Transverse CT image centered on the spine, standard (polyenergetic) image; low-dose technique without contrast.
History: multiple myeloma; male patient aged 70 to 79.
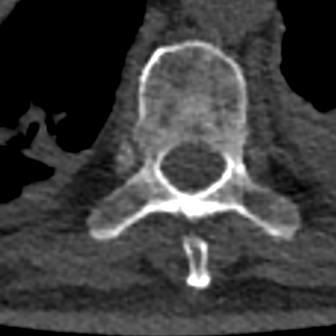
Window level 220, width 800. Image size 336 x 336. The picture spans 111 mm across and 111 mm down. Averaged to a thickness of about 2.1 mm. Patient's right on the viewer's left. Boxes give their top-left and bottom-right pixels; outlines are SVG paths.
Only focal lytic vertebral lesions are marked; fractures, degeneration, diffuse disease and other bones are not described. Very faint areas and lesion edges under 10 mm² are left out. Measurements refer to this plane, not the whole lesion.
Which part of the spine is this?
Thoracic spine.
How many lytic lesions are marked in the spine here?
Three focal lytic lesions.
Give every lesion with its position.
12 mm focal lytic lesion, at x1=160 y1=55 x2=189 y2=88.
4 mm focal lytic lesion, at x1=160 y1=114 x2=168 y2=125.
5 mm focal lytic lesion, at x1=225 y1=96 x2=236 y2=110.